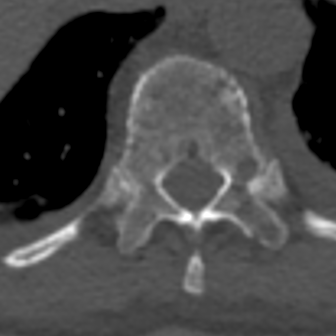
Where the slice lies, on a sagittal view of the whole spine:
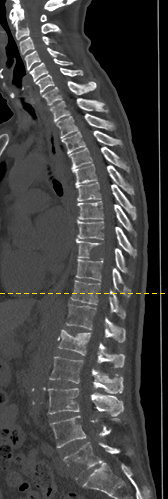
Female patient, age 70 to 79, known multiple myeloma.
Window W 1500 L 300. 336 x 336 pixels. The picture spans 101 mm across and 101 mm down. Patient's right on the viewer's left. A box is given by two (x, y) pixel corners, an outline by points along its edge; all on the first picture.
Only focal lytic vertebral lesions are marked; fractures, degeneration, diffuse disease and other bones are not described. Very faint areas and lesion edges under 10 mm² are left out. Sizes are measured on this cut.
First image: axial CT of the spine, zoomed in, standard (polyenergetic) image; low-dose, no contrast.
The slice cuts parts of T10 and T11.
T11 lies at (117, 55)-(288, 252).
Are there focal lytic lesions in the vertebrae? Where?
Lytic lesion, 8 by 4 mm, at (201, 79)-(226, 98). Lytic lesion, 7 by 4 mm, at (221, 123)-(242, 135). Lytic lesion, 8 by 6 mm, at (237, 156)-(256, 181).
In all, three lytic lesions on this image.